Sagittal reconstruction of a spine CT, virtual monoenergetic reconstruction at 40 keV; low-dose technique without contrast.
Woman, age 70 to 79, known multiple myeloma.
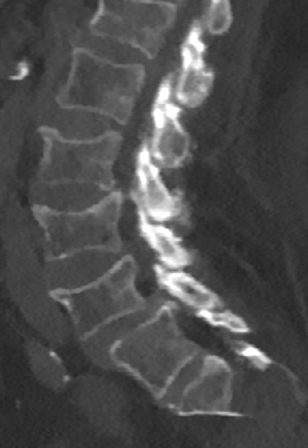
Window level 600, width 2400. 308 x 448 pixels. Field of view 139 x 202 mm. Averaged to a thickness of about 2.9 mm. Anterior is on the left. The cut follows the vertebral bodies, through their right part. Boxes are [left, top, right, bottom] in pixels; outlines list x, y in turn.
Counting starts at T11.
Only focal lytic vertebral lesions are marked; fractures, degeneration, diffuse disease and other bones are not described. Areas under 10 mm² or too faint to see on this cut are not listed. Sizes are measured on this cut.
Vertebrae in view: T11 to L5.
Lesions:
1.2 x 0.5 cm osteolytic lesion, at [78, 67, 92, 93].
In all, one osteolytic lesion on this image.